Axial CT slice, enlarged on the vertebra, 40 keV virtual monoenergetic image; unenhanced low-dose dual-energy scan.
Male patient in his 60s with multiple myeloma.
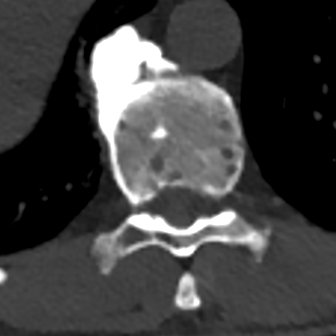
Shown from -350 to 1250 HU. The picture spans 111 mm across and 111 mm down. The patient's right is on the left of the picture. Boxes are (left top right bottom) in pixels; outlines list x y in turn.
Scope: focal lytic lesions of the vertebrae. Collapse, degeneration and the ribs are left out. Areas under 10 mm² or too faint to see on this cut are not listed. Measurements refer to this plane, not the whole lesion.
Thoracic spine.
Recorded lesions:
| Label | Size on this cut | Position |
|---|---|---|
| osteolytic lesion | 0.6 x 0.5 cm | (149 153 163 172) |